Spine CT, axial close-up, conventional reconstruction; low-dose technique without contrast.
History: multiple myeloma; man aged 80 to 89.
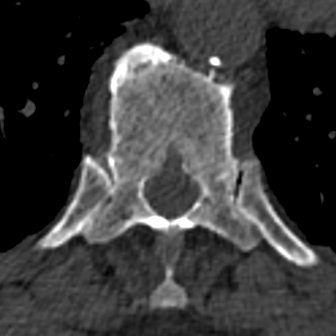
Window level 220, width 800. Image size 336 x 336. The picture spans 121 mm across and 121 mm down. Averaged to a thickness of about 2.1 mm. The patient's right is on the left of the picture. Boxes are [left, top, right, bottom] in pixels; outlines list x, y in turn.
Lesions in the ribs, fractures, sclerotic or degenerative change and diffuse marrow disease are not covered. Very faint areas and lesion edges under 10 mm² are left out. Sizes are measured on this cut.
The slice lies in the thoracic spine.
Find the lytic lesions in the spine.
9 x 5 mm focal lytic lesion, at [110, 202, 129, 223].
5 x 4 mm focal lytic lesion, at [217, 212, 227, 224].